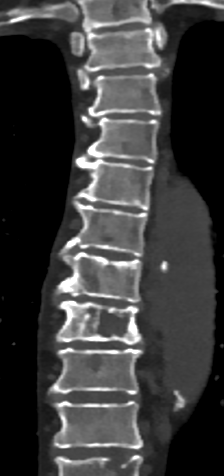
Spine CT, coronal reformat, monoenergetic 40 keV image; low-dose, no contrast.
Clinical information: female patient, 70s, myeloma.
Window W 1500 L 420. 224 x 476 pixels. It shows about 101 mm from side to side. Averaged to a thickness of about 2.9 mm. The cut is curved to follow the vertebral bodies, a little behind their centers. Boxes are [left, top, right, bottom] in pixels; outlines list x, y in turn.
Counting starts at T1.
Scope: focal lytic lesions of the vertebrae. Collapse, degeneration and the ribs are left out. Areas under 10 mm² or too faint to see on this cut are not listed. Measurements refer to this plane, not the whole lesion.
Levels shown: T1 to T11.
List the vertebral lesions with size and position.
Lytic lesion, 9 x 5 mm, at [83, 274, 97, 290]. Lytic lesion, 16 x 12 mm, in 2 parts (size of the first), [98, 310, 129, 336] and [87, 308, 94, 332]. Lytic lesion, 10 x 7 mm, at [91, 354, 106, 371]. Lytic lesion, partly shown, at [103, 459, 136, 475].
Total: four lytic lesions.